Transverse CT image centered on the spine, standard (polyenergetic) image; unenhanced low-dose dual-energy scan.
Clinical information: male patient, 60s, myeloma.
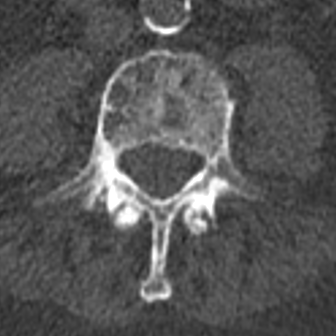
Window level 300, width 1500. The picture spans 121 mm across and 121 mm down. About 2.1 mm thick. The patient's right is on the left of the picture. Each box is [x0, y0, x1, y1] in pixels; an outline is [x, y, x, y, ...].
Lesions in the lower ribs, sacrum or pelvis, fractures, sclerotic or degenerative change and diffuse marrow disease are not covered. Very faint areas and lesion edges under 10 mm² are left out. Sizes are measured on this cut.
Region: lumbar spine.
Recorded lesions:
[{"label": "osteolytic lesion", "size": "21 x 9 mm", "location": "seen as 2 separate areas, of which the first was measured, outline [117, 81, 130, 93, 127, 102, 119, 108, 127, 121, 120, 123, 114, 129, 113, 135, 107, 138, 103, 121, 107, 113, 117, 110, 114, 102, 109, 99, 112, 86] and outline [153, 56, 159, 61, 159, 65, 154, 69, 154, 88, 152, 90, 148, 88, 142, 98, 136, 96, 134, 102, 133, 99, 141, 83, 136, 80, 134, 72, 132, 75, 126, 76, 123, 75, 123, 72, 130, 66, 145, 64, 148, 76, 150, 59]"},
{"label": "osteolytic lesion", "size": "5 x 3 mm", "location": "[180, 76, 189, 87]"},
{"label": "osteolytic lesion", "size": "5 x 4 mm", "location": "[217, 164, 227, 174]"}]